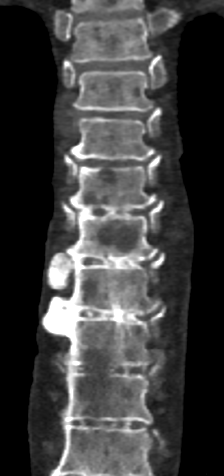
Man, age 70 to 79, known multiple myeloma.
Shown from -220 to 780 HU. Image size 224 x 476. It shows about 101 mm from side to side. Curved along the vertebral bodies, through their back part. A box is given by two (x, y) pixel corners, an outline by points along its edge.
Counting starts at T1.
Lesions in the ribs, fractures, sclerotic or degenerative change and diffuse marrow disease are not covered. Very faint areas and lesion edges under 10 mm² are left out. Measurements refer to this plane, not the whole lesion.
Coronal CT reformat of the spine, standard (polyenergetic) image; low-dose technique without contrast.
The image shows T1 to T10.
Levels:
T1: (71, 0)-(144, 12)
T2: (71, 17)-(150, 62)
T3: (73, 71)-(152, 111)
T4: (71, 118)-(154, 160)
T5: (71, 166)-(154, 213)
T6: (67, 214)-(155, 260)
T7: (64, 264)-(156, 316)
T8: (64, 315)-(150, 366)
T9: (63, 368)-(152, 423)
T10: (51, 426)-(152, 475)
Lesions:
5 x 4 mm osteolytic lesion, at (106, 35)-(117, 45). 9 x 6 mm osteolytic lesion, at (108, 77)-(120, 95). Osteolytic lesion, 8 x 6 mm, in 2 parts (size of the first), (99, 168)-(115, 183) and (84, 193)-(97, 203). 19 x 12 mm osteolytic lesion, outline (123, 225) (133, 225) (137, 228) (137, 239) (133, 247) (128, 251) (121, 251) (114, 244) (104, 244) (97, 239) (99, 229) (110, 226) (113, 230) (116, 230). Osteolytic lesion, 10 x 6 mm, at (82, 280)-(96, 299). Osteolytic lesion, 12 x 7 mm, at (83, 349)-(106, 364). 21 x 15 mm osteolytic lesion, in 2 parts (size of the first), outline (100, 373) (104, 373) (111, 381) (111, 385) (108, 388) (102, 389) (100, 391) (101, 394) (94, 398) (94, 401) (100, 407) (100, 416) (85, 415) (83, 413) (84, 409) (91, 406) (92, 402) (79, 395) (76, 385) (80, 379) and (123, 388)-(131, 396).
Summary: seven osteolytic lesions. The largest measures 21 x 15 mm.